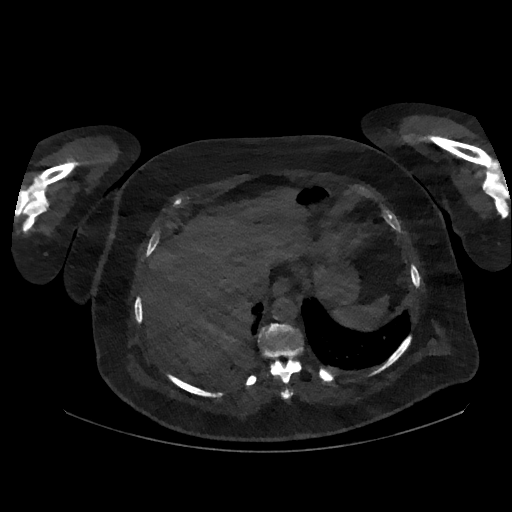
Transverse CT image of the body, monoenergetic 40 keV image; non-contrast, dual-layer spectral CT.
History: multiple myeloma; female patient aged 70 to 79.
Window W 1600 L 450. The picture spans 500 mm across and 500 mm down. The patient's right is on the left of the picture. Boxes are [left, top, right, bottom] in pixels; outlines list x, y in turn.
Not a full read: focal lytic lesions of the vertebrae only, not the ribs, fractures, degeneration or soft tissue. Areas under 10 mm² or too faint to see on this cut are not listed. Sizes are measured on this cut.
The slice lies in the thoracic spine.
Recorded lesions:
No lytic lesion is recorded on this cut.